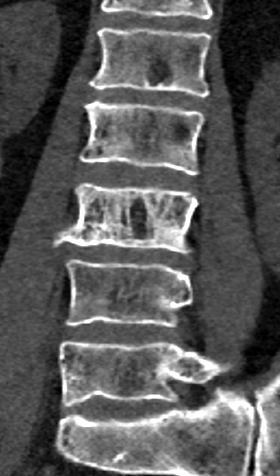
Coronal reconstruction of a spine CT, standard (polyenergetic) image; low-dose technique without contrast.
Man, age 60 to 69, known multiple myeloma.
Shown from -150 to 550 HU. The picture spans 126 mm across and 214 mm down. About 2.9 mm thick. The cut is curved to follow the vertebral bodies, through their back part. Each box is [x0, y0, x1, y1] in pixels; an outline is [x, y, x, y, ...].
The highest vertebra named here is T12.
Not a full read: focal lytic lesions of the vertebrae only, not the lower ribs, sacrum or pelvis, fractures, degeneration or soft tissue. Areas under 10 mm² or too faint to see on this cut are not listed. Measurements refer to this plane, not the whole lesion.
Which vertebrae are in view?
Vertebrae in view: T12 to L5.
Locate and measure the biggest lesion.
Focal lytic lesion, 18 mm, seen as 2 separate areas, of which the first was measured, [130, 199, 146, 238] and [121, 214, 126, 224]; about -10 HU inside.
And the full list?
- Focal lytic lesion, 14 mm, at [147, 54, 170, 85]; about -10 HU inside.
- Focal lytic lesion, 8 mm, at [175, 123, 189, 139].
- Focal lytic lesion, 6 mm, seen as 3 separate areas, of which the first was measured, [91, 201, 102, 212], [82, 226, 91, 236] and [84, 215, 93, 221].
- Focal lytic lesion, 18 mm, seen as 2 separate areas, of which the first was measured, [130, 199, 146, 238] and [121, 214, 126, 224]; about -10 HU inside.
- Focal lytic lesion, 7 mm, at [63, 349, 74, 363].